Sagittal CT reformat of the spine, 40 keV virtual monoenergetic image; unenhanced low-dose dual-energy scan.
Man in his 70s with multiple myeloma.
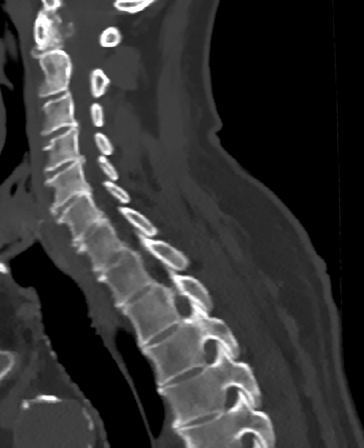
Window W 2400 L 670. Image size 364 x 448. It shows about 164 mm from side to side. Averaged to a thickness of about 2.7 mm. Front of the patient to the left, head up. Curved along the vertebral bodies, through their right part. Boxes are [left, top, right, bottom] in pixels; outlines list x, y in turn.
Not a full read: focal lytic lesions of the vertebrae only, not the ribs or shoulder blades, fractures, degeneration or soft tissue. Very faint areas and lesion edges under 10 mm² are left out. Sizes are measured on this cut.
Vertebrae in view: C1 to T5.
Recorded lesions:
12 mm lytic lesion, at [166, 346, 188, 370].
In all, one lytic lesion on this image.